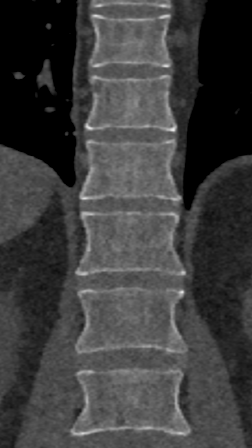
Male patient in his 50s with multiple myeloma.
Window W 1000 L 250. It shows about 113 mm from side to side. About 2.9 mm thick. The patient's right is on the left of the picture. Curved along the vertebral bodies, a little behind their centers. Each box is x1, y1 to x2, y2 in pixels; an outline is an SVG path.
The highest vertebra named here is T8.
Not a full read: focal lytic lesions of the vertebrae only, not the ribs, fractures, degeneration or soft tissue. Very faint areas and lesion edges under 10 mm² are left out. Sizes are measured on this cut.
Spine CT, coronal reformat, standard (polyenergetic) image; low-dose, no contrast.
Vertebrae in view: T8 to L2.
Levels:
T8: x1=90 y1=0 x2=170 y2=7
T9: x1=90 y1=15 x2=170 y2=66
T10: x1=84 y1=75 x2=176 y2=130
T11: x1=79 y1=141 x2=180 y2=199
T12: x1=75 y1=212 x2=185 y2=274
L1: x1=75 y1=288 x2=187 y2=352
L2: x1=71 y1=369 x2=191 y2=435
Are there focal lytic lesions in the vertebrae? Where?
8 x 4 mm lytic lesion, at x1=114 y1=25 x2=122 y2=42.
6 x 5 mm lytic lesion, at x1=151 y1=18 x2=163 y2=30.
4 x 3 mm lytic lesion, at x1=93 y1=83 x2=100 y2=91.